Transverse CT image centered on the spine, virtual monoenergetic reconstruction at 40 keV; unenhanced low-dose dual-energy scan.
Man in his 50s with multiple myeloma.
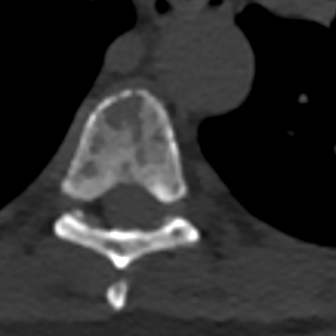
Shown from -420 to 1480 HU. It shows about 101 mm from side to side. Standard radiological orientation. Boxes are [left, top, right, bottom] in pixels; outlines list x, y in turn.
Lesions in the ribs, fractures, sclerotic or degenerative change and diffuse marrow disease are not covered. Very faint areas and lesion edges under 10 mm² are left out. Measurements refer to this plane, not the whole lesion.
The slice lies in the thoracic spine.
Vertebra: [55, 91, 199, 267].
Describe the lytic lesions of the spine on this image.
Focal lytic lesion, 5 x 4 mm, at [80, 162, 94, 176].
Focal lytic lesion, 13 x 11 mm, at [105, 95, 141, 139].